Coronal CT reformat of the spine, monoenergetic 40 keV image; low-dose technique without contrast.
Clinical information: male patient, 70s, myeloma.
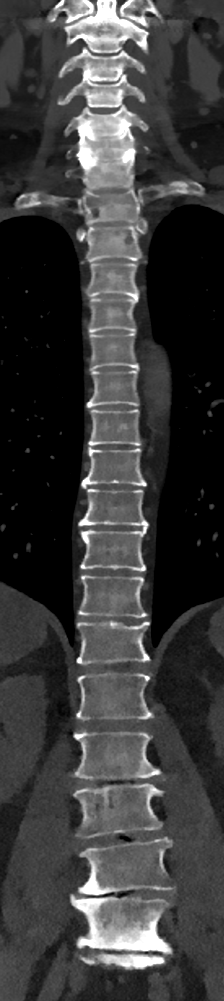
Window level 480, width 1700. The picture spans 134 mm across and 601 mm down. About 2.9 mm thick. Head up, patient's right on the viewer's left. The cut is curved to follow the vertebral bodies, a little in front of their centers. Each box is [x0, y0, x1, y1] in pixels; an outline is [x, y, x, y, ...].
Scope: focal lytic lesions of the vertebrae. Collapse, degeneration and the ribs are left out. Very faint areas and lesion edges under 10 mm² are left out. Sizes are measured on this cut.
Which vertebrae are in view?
Vertebrae in view: C1 to L5.
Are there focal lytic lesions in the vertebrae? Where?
0.6 x 0.5 cm focal lytic lesion, at [91, 209, 98, 217].
0.7 x 0.5 cm focal lytic lesion, at [125, 233, 132, 243].